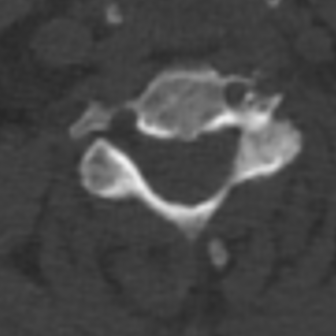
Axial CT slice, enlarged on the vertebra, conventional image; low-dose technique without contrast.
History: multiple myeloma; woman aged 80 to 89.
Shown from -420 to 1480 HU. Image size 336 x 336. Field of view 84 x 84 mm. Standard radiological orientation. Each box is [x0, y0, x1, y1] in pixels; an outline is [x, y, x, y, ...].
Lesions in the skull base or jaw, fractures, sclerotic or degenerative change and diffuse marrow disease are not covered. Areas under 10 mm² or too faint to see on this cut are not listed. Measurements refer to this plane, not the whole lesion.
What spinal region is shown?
Cervical spine.
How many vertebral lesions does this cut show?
No lytic lesion was outlined on this cut.